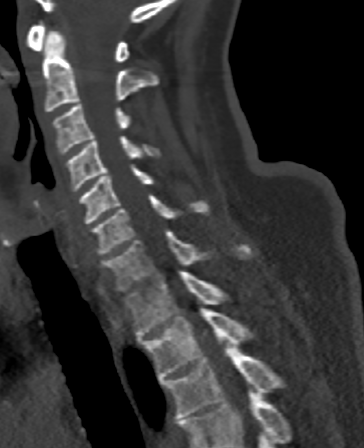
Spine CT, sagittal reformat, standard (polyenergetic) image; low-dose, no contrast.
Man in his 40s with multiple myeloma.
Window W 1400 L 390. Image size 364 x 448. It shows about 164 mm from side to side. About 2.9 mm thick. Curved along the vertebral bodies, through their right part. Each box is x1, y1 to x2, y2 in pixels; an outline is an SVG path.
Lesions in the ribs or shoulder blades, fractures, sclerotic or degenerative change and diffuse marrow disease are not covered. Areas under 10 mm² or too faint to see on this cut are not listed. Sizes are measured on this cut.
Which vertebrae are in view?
Levels shown: C1 to T4.
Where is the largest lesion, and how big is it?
Partly shown focal lytic lesion, at x1=205 y1=436 x2=213 y2=447.